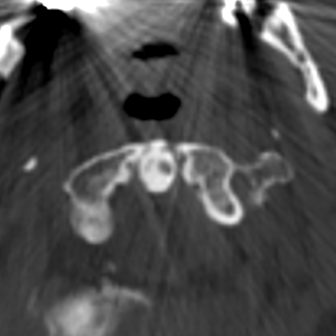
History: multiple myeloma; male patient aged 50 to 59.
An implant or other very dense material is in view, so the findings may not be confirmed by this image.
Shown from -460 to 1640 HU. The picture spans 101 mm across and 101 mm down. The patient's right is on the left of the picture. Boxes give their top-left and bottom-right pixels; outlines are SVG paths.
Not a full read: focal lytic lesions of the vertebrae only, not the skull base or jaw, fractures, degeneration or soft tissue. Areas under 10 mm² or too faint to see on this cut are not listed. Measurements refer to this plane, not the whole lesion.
Axial CT of the spine, zoomed in, standard (polyenergetic) image; low-dose technique without contrast.
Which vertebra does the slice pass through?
The slice cuts parts of C1 and C2.
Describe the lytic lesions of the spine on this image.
No lytic lesion is recorded on this cut.